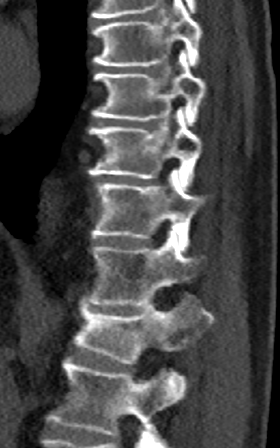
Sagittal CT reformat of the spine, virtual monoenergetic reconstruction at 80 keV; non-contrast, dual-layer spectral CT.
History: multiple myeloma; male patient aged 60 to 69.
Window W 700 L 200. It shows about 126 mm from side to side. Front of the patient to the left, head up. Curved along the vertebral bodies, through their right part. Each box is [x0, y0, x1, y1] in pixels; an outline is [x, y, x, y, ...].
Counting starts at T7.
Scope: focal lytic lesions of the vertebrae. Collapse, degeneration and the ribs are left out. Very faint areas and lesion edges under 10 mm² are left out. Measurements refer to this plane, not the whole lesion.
Vertebrae in view: T7 to L3.
Findings:
Focal lytic lesion, 12 mm, at [126, 254, 144, 279].
Summary: one focal lytic lesion.